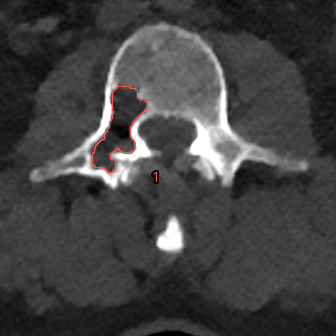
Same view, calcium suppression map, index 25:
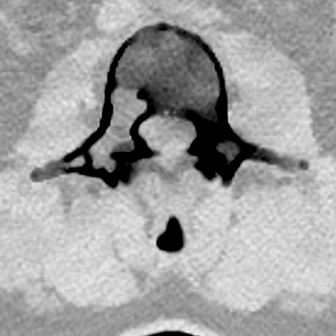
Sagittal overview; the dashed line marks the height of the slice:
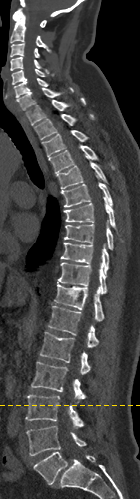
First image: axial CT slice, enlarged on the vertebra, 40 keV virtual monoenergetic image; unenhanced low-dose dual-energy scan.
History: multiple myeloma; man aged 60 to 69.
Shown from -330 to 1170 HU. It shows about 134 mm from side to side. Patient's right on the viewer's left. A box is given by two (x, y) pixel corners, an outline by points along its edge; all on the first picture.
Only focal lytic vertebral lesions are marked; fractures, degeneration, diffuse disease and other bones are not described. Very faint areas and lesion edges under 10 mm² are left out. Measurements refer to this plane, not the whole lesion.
Levels in the slice: L2 and L3.
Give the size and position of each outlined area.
1. Focal osteolytic lesion, 35 x 16 mm, outline (118, 87) (136, 90) (136, 97) (140, 101) (143, 100) (146, 106) (129, 126) (133, 149) (124, 152) (116, 147) (109, 154) (109, 158) (114, 161) (114, 168) (108, 171) (93, 163) (93, 154) (96, 146) (105, 139) (110, 127) (114, 113) (113, 92).